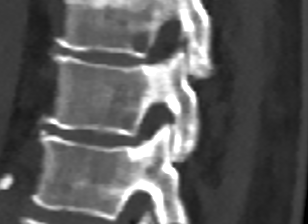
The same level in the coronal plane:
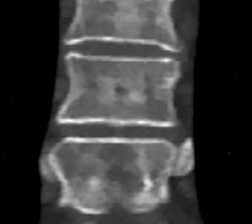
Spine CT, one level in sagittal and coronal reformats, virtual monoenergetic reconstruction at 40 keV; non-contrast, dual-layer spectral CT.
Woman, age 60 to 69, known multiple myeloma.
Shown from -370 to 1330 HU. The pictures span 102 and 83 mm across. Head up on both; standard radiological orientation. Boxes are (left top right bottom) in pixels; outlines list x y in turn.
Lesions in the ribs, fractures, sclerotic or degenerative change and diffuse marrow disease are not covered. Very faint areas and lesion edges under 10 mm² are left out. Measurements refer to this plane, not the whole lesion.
The pictures show the thoracic spine.
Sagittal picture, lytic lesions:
[{"label": "lytic lesion", "size": "7 mm", "location": "(131 33 148 50)"}]
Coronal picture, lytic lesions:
[{"label": "lytic lesion", "size": "11 mm", "location": "outline (115 165 137 176 140 179 139 186 131 186 120 179 112 178 109 171)"}]